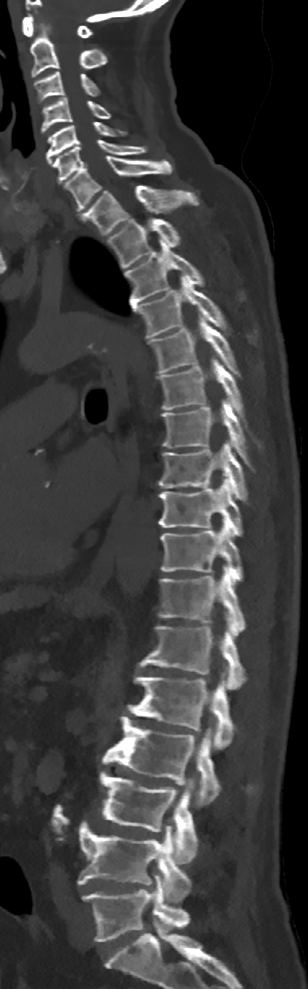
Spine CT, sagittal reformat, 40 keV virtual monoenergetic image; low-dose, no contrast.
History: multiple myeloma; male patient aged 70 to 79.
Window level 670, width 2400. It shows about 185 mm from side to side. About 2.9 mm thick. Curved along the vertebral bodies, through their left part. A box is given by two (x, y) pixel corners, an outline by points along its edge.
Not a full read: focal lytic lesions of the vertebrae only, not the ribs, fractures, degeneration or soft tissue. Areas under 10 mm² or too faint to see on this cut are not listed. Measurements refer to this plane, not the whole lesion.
The image shows C1 to L5.
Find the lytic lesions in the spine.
7 by 5 mm lytic lesion, at (97, 216)-(106, 225). Lytic lesion, 8 by 5 mm, at (176, 503)-(184, 513). Lytic lesion, 5 by 3 mm, at (203, 562)-(208, 568). Lytic lesion, 5 by 3 mm, at (131, 799)-(138, 804).
In all, four lytic lesions on this image.